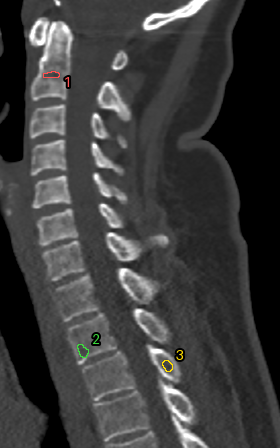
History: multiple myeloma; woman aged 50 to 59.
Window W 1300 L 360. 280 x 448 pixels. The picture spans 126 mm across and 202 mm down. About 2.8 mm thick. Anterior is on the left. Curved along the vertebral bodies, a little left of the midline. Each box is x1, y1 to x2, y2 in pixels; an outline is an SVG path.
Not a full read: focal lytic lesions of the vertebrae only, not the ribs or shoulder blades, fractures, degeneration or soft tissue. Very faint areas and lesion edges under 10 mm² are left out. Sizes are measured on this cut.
Sagittal CT reformat of the spine, conventional reconstruction; non-contrast, dual-layer spectral CT.
Vertebrae in view: C1 to T5.
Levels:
C1: x1=29 y1=18 x2=126 y2=68; C2: x1=29 y1=20 x2=130 y2=119; C3: x1=29 y1=106 x2=126 y2=147; C4: x1=31 y1=140 x2=122 y2=175; C5: x1=31 y1=172 x2=126 y2=208; C6: x1=37 y1=203 x2=122 y2=244; C7: x1=44 y1=233 x2=167 y2=279; T1: x1=54 y1=267 x2=155 y2=320; T2: x1=67 y1=309 x2=169 y2=363; T3: x1=82 y1=346 x2=180 y2=400; T4: x1=95 y1=383 x2=196 y2=440; T5: x1=107 y1=417 x2=208 y2=447
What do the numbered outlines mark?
1. Osteolytic lesion, 7 mm, at x1=44 y1=72 x2=58 y2=76.
2. Osteolytic lesion, 6 mm, at x1=78 y1=345 x2=87 y2=356.
3. 5 mm osteolytic lesion, at x1=163 y1=361 x2=171 y2=370.